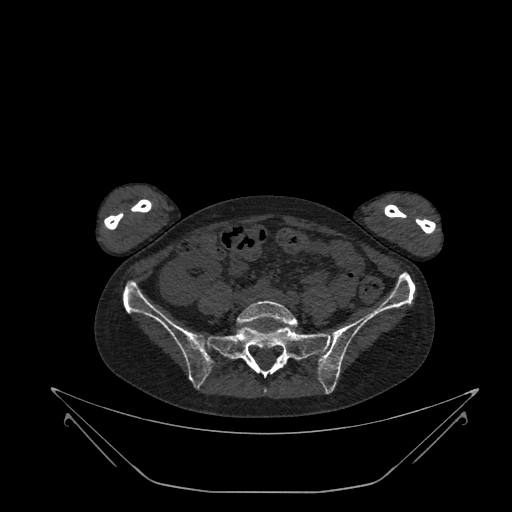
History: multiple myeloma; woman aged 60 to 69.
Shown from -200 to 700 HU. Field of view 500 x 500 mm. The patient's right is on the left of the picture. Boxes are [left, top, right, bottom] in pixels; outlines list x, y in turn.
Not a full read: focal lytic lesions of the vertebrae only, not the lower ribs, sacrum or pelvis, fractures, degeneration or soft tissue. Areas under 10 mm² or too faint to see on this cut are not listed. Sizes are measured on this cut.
Axial CT slice of the trunk, conventional reconstruction; non-contrast, dual-layer spectral CT.
The slice lies in the lumbar spine.
Lesions:
No lytic lesion was outlined on this cut.